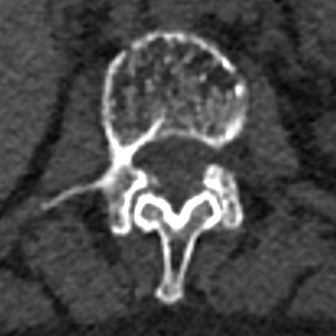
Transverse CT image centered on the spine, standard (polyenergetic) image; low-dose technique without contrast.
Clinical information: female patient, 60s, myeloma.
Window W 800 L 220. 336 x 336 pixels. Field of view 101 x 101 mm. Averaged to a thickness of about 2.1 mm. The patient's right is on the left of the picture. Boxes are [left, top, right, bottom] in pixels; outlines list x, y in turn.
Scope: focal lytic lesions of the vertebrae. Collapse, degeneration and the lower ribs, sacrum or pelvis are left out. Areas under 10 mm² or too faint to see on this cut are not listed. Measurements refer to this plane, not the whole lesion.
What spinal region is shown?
Lumbar spine.
Levels in the slice: L1 and L2.
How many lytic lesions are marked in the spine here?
One focal osteolytic lesion.
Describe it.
- Focal osteolytic lesion, 28 x 18 mm, seen as 3 separate areas, of which the first was measured, outline [157, 39, 163, 41, 166, 49, 144, 81, 144, 90, 151, 93, 157, 88, 161, 71, 165, 67, 179, 80, 180, 87, 176, 94, 167, 91, 166, 105, 157, 98, 147, 107, 147, 126, 141, 131, 132, 126, 137, 114, 135, 88, 127, 85, 122, 90, 124, 110, 120, 111, 112, 96, 112, 85, 122, 68, 129, 76, 135, 74, 141, 65, 142, 54], outline [200, 50, 208, 54, 211, 66, 221, 67, 234, 80, 234, 85, 228, 91, 222, 92, 215, 85, 207, 96, 201, 95, 200, 85, 206, 81, 206, 74, 187, 70, 187, 65, 194, 54] and [174, 44, 186, 56].